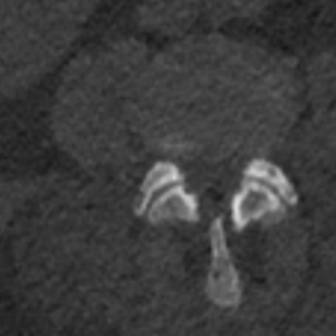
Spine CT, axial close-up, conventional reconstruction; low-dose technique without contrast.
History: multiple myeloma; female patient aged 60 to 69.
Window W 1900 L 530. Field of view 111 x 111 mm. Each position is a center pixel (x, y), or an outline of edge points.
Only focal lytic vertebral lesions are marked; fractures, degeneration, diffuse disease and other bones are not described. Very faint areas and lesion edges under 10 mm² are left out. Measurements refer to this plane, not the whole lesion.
Region: lumbar spine.
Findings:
No focal lytic lesion is marked on this image.